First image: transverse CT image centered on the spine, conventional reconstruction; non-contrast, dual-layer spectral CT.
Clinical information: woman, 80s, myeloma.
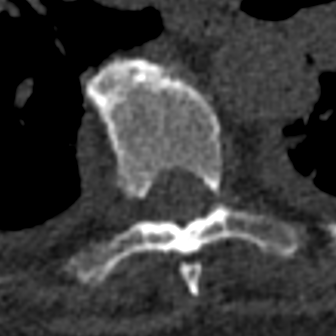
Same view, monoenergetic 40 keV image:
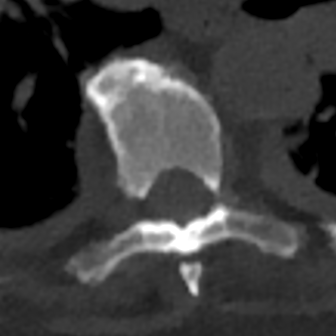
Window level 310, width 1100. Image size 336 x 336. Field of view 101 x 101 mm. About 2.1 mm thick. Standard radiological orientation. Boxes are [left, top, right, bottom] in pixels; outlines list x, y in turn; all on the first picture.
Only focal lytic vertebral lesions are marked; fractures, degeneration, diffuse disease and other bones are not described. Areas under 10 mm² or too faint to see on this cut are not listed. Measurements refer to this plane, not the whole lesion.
Region: thoracic spine.
The slice cuts parts of T6 and T7.
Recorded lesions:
No focal lytic lesion is marked on this image.